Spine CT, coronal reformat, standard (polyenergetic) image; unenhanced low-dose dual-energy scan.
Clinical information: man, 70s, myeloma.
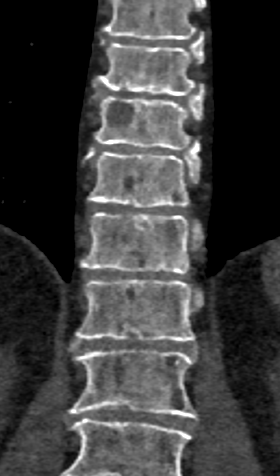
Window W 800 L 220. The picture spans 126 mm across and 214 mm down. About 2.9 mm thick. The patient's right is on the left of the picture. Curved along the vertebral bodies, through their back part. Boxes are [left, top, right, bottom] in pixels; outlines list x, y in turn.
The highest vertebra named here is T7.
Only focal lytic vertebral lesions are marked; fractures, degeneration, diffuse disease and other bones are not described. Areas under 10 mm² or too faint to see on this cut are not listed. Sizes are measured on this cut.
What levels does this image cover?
The image shows T7 to L2.
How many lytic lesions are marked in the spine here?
Seven focal lytic lesions.
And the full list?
- 14 x 12 mm focal lytic lesion, at [106, 101, 134, 126]; about 60 HU inside.
- 6 x 4 mm focal lytic lesion, at [124, 176, 133, 188].
- 5 x 3 mm focal lytic lesion, at [172, 192, 179, 202].
- 6 x 4 mm focal lytic lesion, at [126, 287, 134, 298].
- 11 x 5 mm focal lytic lesion, at [113, 363, 123, 386].
- 5 x 4 mm focal lytic lesion, at [167, 357, 175, 365].
- 10 x 6 mm focal lytic lesion, at [172, 389, 184, 409]; about 20 HU inside.